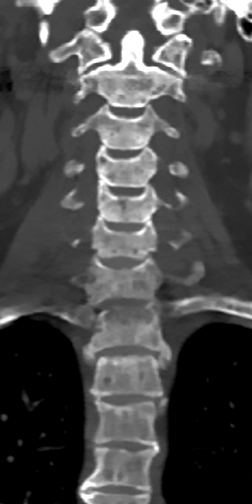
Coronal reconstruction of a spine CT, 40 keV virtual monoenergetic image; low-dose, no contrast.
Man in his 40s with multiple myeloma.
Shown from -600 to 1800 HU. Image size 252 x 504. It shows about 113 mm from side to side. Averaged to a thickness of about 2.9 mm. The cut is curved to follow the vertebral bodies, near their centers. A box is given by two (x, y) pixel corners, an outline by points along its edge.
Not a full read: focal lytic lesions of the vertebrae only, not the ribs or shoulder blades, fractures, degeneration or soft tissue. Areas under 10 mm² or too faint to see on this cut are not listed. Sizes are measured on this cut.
Levels shown: C1 to T5.
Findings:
5 x 3 mm focal lytic lesion, at (87, 274)-(95, 283). Focal lytic lesion, 7 x 4 mm, at (126, 459)-(140, 468).
In all, two focal lytic lesions on this image. The largest measures 7 x 4 mm.